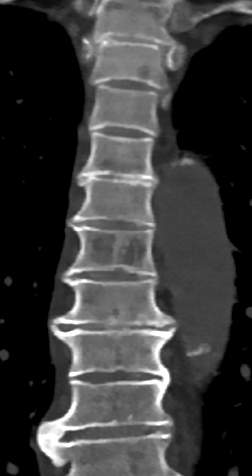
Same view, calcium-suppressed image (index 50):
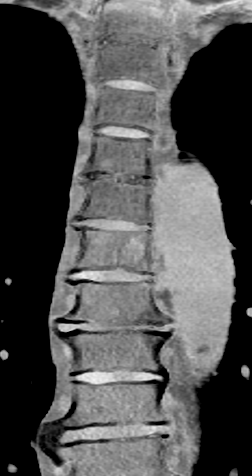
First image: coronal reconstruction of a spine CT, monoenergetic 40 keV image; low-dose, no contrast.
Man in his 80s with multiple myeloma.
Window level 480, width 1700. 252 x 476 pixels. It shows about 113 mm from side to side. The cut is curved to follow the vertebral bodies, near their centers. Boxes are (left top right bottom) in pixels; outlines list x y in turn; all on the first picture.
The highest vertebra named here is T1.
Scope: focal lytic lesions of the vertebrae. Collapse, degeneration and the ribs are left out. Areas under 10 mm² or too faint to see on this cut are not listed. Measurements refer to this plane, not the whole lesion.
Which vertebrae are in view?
Levels shown: T1 to T10.
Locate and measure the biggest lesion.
Osteolytic lesion, 1.3 x 1.0 cm, outline (131 239 142 241 144 254 139 260 127 264 123 263 126 252 123 246 127 245).
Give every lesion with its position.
Osteolytic lesion, 0.5 x 0.4 cm, at (139 66 148 76).
Osteolytic lesion, 0.6 x 0.4 cm, at (102 160 115 168).
Osteolytic lesion, 1.0 x 0.7 cm, at (92 235 111 251).
Osteolytic lesion, 1.3 x 1.0 cm, outline (131 239 142 241 144 254 139 260 127 264 123 263 126 252 123 246 127 245).
Osteolytic lesion, 0.8 x 0.4 cm, at (128 451 144 459).